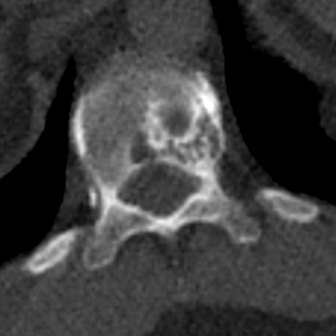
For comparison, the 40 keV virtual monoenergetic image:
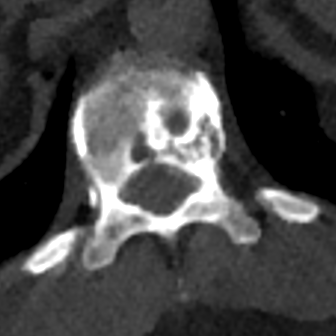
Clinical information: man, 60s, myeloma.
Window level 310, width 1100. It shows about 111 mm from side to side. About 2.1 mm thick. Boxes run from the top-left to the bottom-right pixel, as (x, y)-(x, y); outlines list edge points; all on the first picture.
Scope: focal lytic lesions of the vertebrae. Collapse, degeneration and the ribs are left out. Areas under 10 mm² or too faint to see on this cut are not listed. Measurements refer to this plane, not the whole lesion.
First image: axial CT of the spine, zoomed in, 80 keV virtual monoenergetic image; low-dose, no contrast.
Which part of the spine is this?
The slice lies in the thoracic spine.
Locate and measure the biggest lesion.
- Focal osteolytic lesion, 8 mm, at (131, 136)-(150, 160).